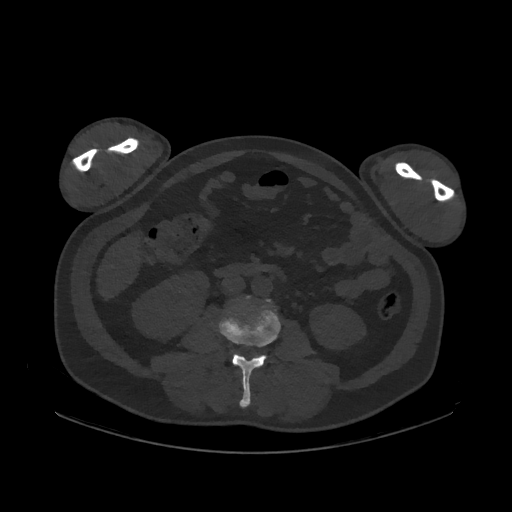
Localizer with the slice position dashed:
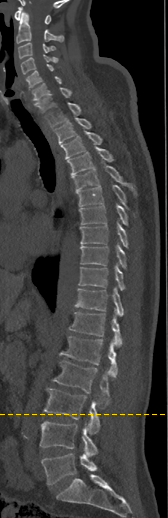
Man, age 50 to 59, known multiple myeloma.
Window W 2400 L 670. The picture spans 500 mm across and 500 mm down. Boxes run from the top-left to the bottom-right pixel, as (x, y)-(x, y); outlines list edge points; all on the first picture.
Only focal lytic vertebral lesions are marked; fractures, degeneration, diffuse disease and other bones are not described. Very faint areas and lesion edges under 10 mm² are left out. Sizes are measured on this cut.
First image: axial CT slice of the trunk, 40 keV virtual monoenergetic image; low-dose, no contrast.
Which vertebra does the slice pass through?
The slice passes through L3.
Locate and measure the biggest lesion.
No lytic lesion was outlined on this cut.